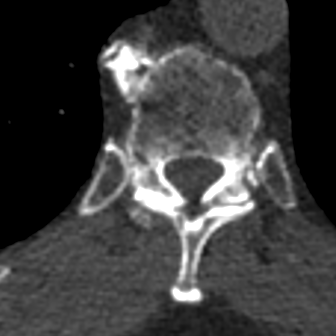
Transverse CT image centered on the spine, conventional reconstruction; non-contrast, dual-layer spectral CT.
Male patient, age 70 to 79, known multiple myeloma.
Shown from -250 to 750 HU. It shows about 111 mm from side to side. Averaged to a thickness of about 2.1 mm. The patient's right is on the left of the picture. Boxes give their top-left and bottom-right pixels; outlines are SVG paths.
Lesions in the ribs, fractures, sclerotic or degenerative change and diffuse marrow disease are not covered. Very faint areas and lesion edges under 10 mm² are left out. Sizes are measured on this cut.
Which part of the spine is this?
The slice lies in the thoracic spine.
The slice cuts parts of T10 and T11.
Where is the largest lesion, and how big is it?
Focal lytic lesion, 2.1 x 1.0 cm, outline M168 92L174 94L176 98L177 105L174 111L182 113L190 111L198 120L188 122V125L196 130L195 134L188 133L181 123L175 122L172 111L163 122H160L154 114L141 109L144 101H158Z.
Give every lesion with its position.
- Focal lytic lesion, 2.1 x 1.0 cm, outline M168 92L174 94L176 98L177 105L174 111L182 113L190 111L198 120L188 122V125L196 130L195 134L188 133L181 123L175 122L172 111L163 122H160L154 114L141 109L144 101H158Z.
- Focal lytic lesion, 0.9 x 0.6 cm, seen as 2 separate areas, of which the first was measured, x1=216 y1=70 x2=241 y2=93 and x1=183 y1=67 x2=196 y2=80.